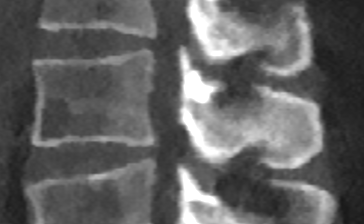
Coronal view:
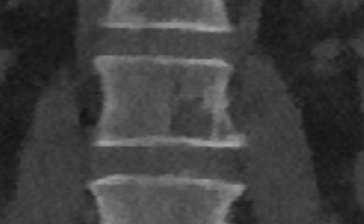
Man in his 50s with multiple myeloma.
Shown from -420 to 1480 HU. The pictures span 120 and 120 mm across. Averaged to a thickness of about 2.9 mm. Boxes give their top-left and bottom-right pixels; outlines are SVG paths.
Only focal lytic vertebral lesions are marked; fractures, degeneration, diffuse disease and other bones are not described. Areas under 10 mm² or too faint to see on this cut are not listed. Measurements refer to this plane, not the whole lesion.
Spine CT, one level in sagittal and coronal reformats, monoenergetic 40 keV image; non-contrast, dual-layer spectral CT.
Region: lumbar spine.
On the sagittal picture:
- Osteolytic lesion, 14 by 9 mm, at x1=41 y1=98 x2=70 y2=137.
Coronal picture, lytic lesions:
- Osteolytic lesion, 16 by 14 mm, at x1=169 y1=97 x2=214 y2=138.
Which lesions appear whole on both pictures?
The lesion at x1=41 y1=98 x2=70 y2=137 (sagittal) is the one at x1=169 y1=97 x2=214 y2=138 (coronal): 10 mm front to back, 15 mm side to side, 14 mm tall.